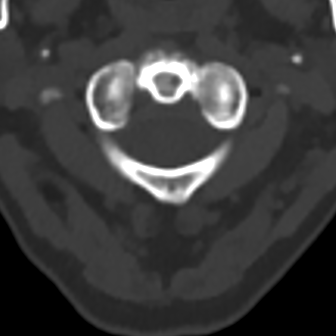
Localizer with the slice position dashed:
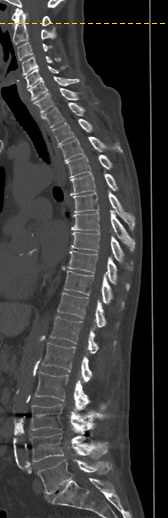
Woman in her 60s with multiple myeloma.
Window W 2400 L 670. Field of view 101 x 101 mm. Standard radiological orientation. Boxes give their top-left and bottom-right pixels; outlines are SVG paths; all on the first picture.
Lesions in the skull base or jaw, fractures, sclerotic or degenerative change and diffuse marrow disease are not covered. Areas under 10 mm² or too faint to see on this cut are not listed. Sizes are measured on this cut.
First image: transverse CT image centered on the spine, monoenergetic 40 keV image; low-dose technique without contrast.
The slice cuts parts of C1 and C2.
The vertebra's cross-section is at x1=43 y1=60 x2=245 y2=202.
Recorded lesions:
No focal lytic lesion is marked on this image.